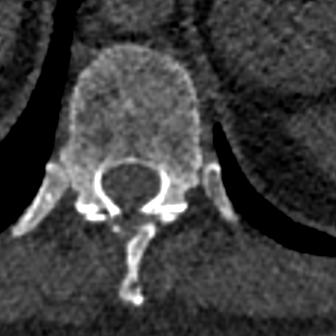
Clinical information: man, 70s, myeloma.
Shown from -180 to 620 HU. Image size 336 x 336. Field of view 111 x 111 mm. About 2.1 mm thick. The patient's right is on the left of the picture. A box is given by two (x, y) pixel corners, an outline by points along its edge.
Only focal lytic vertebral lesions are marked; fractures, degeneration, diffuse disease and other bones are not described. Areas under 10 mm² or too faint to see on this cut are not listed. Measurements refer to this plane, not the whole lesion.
Transverse CT image centered on the spine, conventional reconstruction; low-dose, no contrast.
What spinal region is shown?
The slice lies in the thoracic spine.
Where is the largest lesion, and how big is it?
No lytic lesion is recorded on this cut.